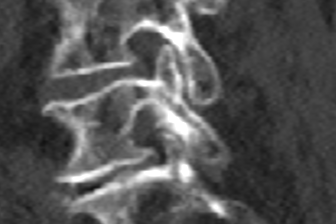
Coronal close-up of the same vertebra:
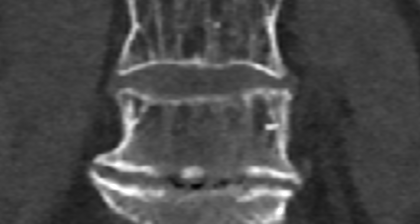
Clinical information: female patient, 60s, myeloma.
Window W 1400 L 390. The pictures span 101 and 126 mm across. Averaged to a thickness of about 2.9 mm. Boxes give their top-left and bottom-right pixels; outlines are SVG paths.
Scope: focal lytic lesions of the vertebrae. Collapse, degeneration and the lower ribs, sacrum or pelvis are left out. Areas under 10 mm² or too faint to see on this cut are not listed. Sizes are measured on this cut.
Spine CT, one level in sagittal and coronal reformats, conventional reconstruction; low-dose technique without contrast.
Region: lumbar spine.
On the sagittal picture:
Partly shown focal osteolytic lesion, in 3 parts, x1=98 y1=0 x2=119 y2=38, outline M89 21L95 25L91 33L93 41H102L106 46V58L103 61H95L85 39Z and x1=65 y1=55 x2=80 y2=67. 10 x 7 mm focal osteolytic lesion, at x1=97 y1=99 x2=122 y2=132.
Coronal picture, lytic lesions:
Focal osteolytic lesion, partly shown, in 5 parts, outline M187 0H223L221 17L205 15L200 21L204 31L203 49L189 57L181 51V41L191 25V14L184 9Z, outline M251 0H262L261 18L255 25L264 29L268 42L264 62L259 59L262 41L256 26L249 27L247 36L243 34V21Z, x1=132 y1=22 x2=157 y2=53, x1=135 y1=0 x2=151 y2=19 and x1=161 y1=0 x2=173 y2=16. 6 x 4 mm focal osteolytic lesion, in 2 parts (size of the first), x1=144 y1=106 x2=160 y2=119 and x1=178 y1=106 x2=190 y2=119. Focal osteolytic lesion, 10 x 5 mm, at x1=253 y1=100 x2=268 y2=134.
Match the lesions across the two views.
The lesion at x1=97 y1=99 x2=122 y2=132 (sagittal) is the one at x1=253 y1=100 x2=268 y2=134 (coronal): 8 mm front to back, 5 mm side to side, 10 mm tall.